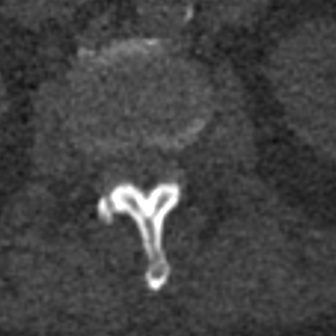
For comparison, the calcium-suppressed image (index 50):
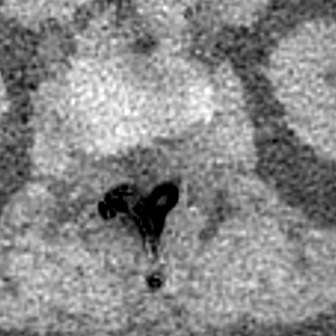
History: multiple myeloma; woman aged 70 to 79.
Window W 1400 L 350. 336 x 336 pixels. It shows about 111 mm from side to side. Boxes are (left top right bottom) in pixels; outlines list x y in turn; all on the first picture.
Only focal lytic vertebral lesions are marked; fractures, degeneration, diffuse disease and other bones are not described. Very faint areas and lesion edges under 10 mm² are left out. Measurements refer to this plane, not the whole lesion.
First image: axial CT of the spine, zoomed in, conventional reconstruction; low-dose technique without contrast.
Lumbar spine.
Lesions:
No lytic lesion was outlined on this cut.